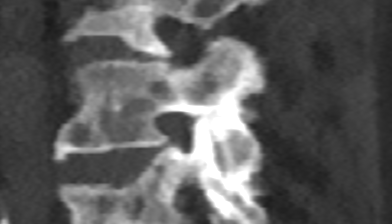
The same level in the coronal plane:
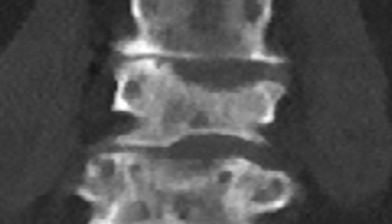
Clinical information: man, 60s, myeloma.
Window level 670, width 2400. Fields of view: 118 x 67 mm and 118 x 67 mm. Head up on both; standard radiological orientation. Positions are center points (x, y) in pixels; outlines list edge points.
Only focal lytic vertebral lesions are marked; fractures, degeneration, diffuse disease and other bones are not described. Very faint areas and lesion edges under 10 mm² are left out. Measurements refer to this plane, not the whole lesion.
Spine CT, one level in sagittal and coronal reformats, 40 keV virtual monoenergetic image; low-dose technique without contrast.
Region: lumbar spine.
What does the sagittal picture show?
[{"label": "lytic lesion", "size": "17 x 13 mm", "location": "in 2 parts (size of the first), center (127, 119) and center (79, 133)"},
{"label": "lytic lesion", "size": "5 x 4 mm", "location": "center (158, 89)"},
{"label": "lytic lesion", "size": "5 x 4 mm", "location": "center (106, 204)"},
{"label": "lytic lesion", "size": "6 x 3 mm", "location": "center (136, 205)"}]
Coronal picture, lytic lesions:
[{"label": "lytic lesion", "size": "partly shown", "location": "in 2 parts, center (203, 16) and center (252, 10)"},
{"label": "lytic lesion", "size": "4 x 4 mm", "location": "center (132, 87)"},
{"label": "lytic lesion", "size": "8 x 4 mm", "location": "center (186, 206)"}]
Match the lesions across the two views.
The lesion at center (158, 89) (sagittal) is the one at center (132, 87) (coronal): 5 mm front to back, 4 mm side to side, 4 mm tall.